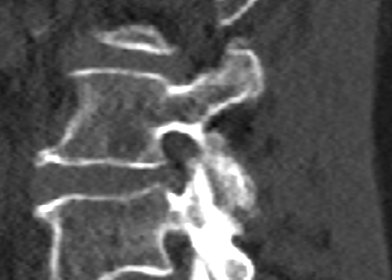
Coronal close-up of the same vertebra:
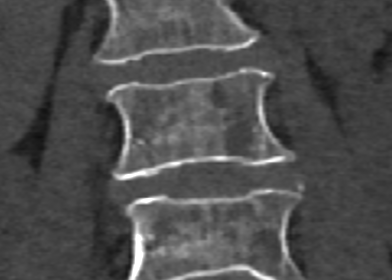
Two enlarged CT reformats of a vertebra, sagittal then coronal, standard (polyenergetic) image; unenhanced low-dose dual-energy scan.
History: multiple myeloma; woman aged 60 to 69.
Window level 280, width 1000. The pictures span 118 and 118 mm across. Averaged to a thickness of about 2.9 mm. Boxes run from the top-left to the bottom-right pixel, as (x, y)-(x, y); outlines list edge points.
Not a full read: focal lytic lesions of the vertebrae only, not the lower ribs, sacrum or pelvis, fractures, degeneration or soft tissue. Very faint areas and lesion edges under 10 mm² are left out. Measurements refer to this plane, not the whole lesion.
The pictures show the lumbar spine.
The pictures are centered on L3. Also in view: L2 and L4.
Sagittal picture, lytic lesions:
1.9 x 1.3 cm osteolytic lesion, at (107, 99)-(152, 158); attenuation near 60 HU.
0.4 x 0.3 cm osteolytic lesion, at (62, 217)-(74, 228).
Partly shown osteolytic lesion, at (62, 256)-(71, 279).
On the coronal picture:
1.4 x 0.7 cm osteolytic lesion, at (132, 93)-(154, 139); attenuation near 80 HU.
2.5 x 1.2 cm osteolytic lesion, outline (216, 82) (222, 85) (223, 91) (232, 103) (241, 105) (246, 102) (255, 114) (252, 142) (249, 147) (255, 152) (253, 157) (231, 155) (227, 152) (227, 126) (223, 117) (232, 109) (218, 107) (211, 101) (210, 92); attenuation near 50 HU.
1.1 x 0.7 cm osteolytic lesion, at (249, 228)-(281, 257); attenuation near 40 HU.
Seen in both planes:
The lesion at (107, 99)-(152, 158) (sagittal) is the one at (210, 82)-(255, 157) (coronal): 14 mm front to back, 14 mm side to side, 23 mm tall.
The lesion at (62, 217)-(74, 228) (sagittal) is the one at (249, 228)-(281, 257) (coronal): 4 mm front to back, 10 mm side to side, 9 mm tall.